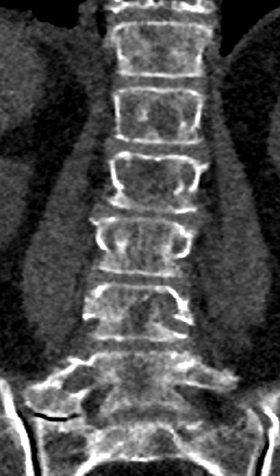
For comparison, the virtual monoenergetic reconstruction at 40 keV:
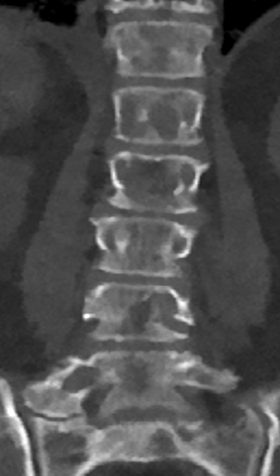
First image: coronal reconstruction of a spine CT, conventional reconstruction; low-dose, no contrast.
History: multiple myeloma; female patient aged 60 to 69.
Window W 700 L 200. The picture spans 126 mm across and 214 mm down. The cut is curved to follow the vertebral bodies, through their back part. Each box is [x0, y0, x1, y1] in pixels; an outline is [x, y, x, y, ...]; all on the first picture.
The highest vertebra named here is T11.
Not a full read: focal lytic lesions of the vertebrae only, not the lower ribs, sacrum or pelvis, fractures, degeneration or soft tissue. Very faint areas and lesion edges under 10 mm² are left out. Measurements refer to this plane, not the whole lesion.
The image shows T11 to L5.
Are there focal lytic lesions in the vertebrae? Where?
8 by 4 mm focal osteolytic lesion, at [139, 26, 155, 35]. 18 by 13 mm focal osteolytic lesion, in 3 parts (size of the first), [148, 104, 178, 139], [120, 98, 142, 137] and [185, 106, 194, 124]; attenuation near 30 HU. 36 by 19 mm focal osteolytic lesion, outline [134, 159, 163, 161, 166, 173, 173, 177, 180, 172, 183, 165, 189, 165, 194, 172, 192, 182, 186, 187, 182, 178, 176, 176, 177, 185, 170, 194, 147, 194, 143, 199, 136, 200, 126, 193, 126, 185, 118, 179, 115, 168, 115, 162, 118, 160, 125, 161, 125, 166, 129, 167]; attenuation near 40 HU. 4 by 3 mm focal osteolytic lesion, at [172, 245, 181, 251]. 23 by 14 mm focal osteolytic lesion, outline [151, 293, 170, 294, 175, 299, 177, 312, 168, 312, 166, 305, 161, 307, 152, 305, 149, 317, 144, 324, 144, 329, 141, 332, 137, 332, 132, 324, 130, 308, 145, 301]; attenuation near 40 HU. 16 by 11 mm focal osteolytic lesion, in 2 parts (size of the first), [124, 360, 148, 393] and [65, 367, 97, 388]; attenuation near 50 HU.
Summary: six focal osteolytic lesions. The largest measures 36 by 19 mm.